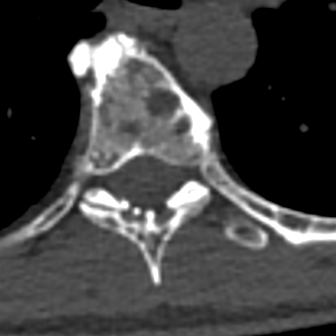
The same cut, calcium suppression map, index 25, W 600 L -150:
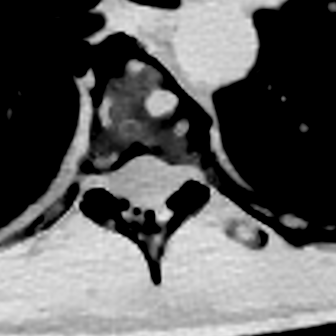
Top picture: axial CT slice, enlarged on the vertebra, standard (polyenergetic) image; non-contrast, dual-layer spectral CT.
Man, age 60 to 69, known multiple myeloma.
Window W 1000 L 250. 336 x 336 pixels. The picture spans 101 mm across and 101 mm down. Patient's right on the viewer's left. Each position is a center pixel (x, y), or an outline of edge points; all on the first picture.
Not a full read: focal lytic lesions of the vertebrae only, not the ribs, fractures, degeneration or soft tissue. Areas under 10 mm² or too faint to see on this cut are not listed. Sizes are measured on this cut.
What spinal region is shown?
The slice lies in the thoracic spine.
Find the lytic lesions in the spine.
- 8 x 4 mm focal lytic lesion, at center (105, 111).
- 10 x 8 mm focal lytic lesion, at center (160, 102); mean about 0 HU.
- 6 x 3 mm focal lytic lesion, at center (181, 127).